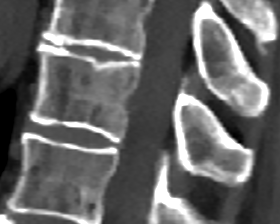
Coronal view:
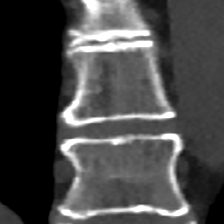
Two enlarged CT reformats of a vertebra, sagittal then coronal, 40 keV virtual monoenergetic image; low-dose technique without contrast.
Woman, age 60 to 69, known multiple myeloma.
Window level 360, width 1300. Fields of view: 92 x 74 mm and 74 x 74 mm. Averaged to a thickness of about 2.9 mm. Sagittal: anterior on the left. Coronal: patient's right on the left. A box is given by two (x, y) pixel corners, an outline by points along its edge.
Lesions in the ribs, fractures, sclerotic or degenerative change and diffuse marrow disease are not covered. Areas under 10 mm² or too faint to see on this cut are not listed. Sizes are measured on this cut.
Region: thoracic spine.
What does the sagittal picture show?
0.9 x 0.4 cm focal lytic lesion, in 2 parts (size of the first), (69, 9)-(86, 33) and (91, 15)-(105, 28).
1.9 x 0.9 cm focal lytic lesion, at (49, 65)-(76, 121).
0.5 x 0.4 cm focal lytic lesion, at (80, 74)-(91, 89).
2.0 x 0.7 cm focal lytic lesion, outline (47, 147) (52, 149) (48, 169) (50, 174) (39, 173) (41, 182) (35, 196) (30, 199) (30, 204) (25, 204) (23, 195) (29, 184) (28, 171) (40, 161) (42, 151).
0.6 x 0.2 cm focal lytic lesion, at (87, 204)-(94, 219).
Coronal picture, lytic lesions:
- 1.8 x 0.8 cm focal lytic lesion, at (91, 61)-(116, 116).
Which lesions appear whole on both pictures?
Sagittal (49, 65)-(76, 121) matches coronal (91, 61)-(116, 116); AP 9 mm, transverse 8 mm, craniocaudal 19 mm.